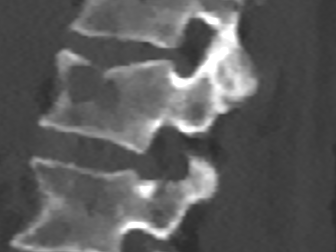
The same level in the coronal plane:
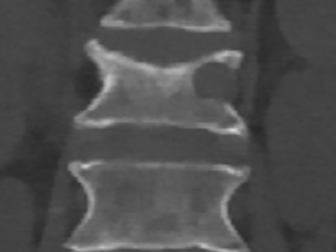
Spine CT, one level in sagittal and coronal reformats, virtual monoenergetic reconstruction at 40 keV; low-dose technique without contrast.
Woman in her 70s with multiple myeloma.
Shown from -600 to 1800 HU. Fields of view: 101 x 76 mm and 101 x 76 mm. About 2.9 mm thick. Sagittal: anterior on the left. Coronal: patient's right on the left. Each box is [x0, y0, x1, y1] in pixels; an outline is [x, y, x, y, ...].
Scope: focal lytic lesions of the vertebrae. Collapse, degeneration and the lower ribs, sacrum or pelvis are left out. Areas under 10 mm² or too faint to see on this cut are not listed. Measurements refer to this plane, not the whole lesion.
Thoracic and lumbar spine.
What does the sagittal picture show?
18 by 12 mm focal osteolytic lesion, outline [77, 65, 96, 68, 103, 81, 111, 80, 116, 85, 119, 100, 112, 110, 101, 108, 92, 99, 79, 103, 72, 102, 68, 76, 72, 67].
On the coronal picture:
13 by 11 mm focal osteolytic lesion, outline [208, 63, 226, 65, 223, 100, 219, 102, 213, 98, 199, 97, 192, 83, 195, 70].
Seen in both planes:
The lesion at [68, 65, 119, 110] (sagittal) is the one at [192, 63, 227, 102] (coronal): 15 mm front to back, 11 mm side to side, 14 mm tall.